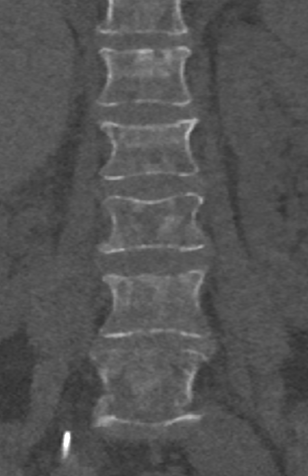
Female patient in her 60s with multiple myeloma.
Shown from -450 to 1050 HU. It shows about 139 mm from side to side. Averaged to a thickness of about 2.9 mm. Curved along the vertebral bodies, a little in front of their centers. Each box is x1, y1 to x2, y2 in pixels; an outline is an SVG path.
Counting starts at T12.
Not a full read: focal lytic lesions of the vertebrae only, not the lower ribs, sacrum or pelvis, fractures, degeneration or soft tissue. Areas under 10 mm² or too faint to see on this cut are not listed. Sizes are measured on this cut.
Coronal reconstruction of a spine CT, conventional reconstruction; low-dose technique without contrast.
Levels shown: T12 to L5.
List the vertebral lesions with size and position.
8 mm focal osteolytic lesion, at x1=157 y1=14 x2=171 y2=30. Focal osteolytic lesion, 8 mm, at x1=114 y1=55 x2=132 y2=66. 7 mm focal osteolytic lesion, at x1=147 y1=148 x2=161 y2=163. Focal osteolytic lesion, 11 mm, at x1=170 y1=150 x2=190 y2=171. 37 mm focal osteolytic lesion, seen as 2 separate areas, of which the first was measured, outline M185 196L194 197L197 205L191 211L190 222L183 226L181 225L182 217L174 213L154 217L158 224V233L153 237L144 232L142 225L136 222L133 216L130 217V223L136 233H132L129 226L118 223L115 200H122L134 212H141L146 206L161 203H166L168 208H172L176 198Z and x1=180 y1=238 x2=201 y2=244. 5 mm focal osteolytic lesion, at x1=118 y1=282 x2=125 y2=292.
Summary: six focal osteolytic lesions. The largest measures 37 mm.